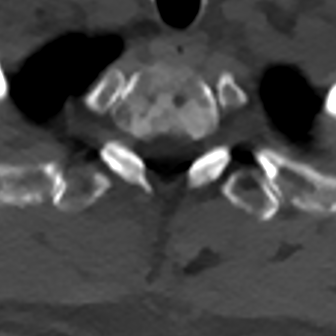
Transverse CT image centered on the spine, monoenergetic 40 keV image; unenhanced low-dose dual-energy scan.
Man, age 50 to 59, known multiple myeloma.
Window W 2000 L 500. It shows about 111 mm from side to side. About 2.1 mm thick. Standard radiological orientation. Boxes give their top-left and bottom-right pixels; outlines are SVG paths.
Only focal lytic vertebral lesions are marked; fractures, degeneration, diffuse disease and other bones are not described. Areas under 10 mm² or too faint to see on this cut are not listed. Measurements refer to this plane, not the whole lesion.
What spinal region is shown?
Thoracic spine.
Levels in the slice: T1 and T2.
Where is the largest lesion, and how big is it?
7 by 4 mm osteolytic lesion, at x1=116 y1=102 x2=129 y2=121.
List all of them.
7 by 4 mm osteolytic lesion, at x1=116 y1=102 x2=129 y2=121.
4 by 4 mm osteolytic lesion, at x1=173 y1=96 x2=186 y2=107.